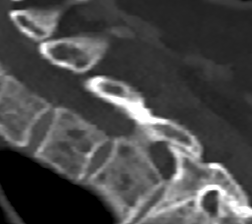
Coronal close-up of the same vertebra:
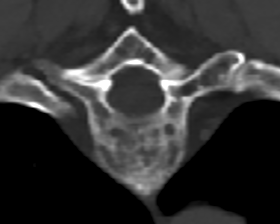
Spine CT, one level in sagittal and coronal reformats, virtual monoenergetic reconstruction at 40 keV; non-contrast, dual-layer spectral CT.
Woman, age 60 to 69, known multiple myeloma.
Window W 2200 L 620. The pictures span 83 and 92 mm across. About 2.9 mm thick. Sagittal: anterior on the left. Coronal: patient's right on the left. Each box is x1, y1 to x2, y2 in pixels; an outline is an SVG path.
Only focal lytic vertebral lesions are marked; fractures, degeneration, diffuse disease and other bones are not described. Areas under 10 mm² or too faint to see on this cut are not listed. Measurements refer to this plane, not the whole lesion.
The pictures show the cervical and thoracic spine.
The pictures are centered on T2. Also in view: C7, T1, T3, T4 and T5.
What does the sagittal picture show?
Osteolytic lesion, 9 x 4 mm, in 2 parts (size of the first), x1=67 y1=129 x2=90 y2=151 and x1=58 y1=141 x2=72 y2=154. 11 x 6 mm osteolytic lesion, outline M121 174H127L131 181L128 188L122 192L123 196L130 193L134 195V203L131 205L115 189V185L121 182Z. 5 x 3 mm osteolytic lesion, at x1=119 y1=147 x2=134 y2=155.
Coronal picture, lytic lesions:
Osteolytic lesion, 8 x 4 mm, in 2 parts (size of the first), x1=109 y1=128 x2=129 y2=144 and x1=100 y1=146 x2=119 y2=168. Osteolytic lesion, 6 x 5 mm, in 2 parts (size of the first), x1=138 y1=148 x2=155 y2=163 and x1=168 y1=146 x2=177 y2=163. Osteolytic lesion, 7 x 4 mm, in 2 parts (size of the first), x1=168 y1=97 x2=182 y2=117 and x1=183 y1=84 x2=193 y2=94.